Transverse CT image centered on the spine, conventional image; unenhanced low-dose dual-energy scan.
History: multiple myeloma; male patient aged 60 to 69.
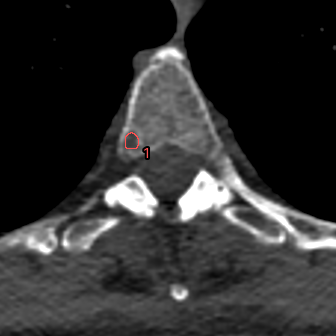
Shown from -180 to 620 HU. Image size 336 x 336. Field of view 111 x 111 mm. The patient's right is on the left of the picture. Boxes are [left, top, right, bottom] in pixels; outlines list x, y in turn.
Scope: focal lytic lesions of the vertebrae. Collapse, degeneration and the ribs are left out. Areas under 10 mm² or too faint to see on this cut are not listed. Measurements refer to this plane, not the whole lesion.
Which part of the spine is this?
The slice lies in the thoracic spine.
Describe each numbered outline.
1. 5 by 4 mm osteolytic lesion, at [126, 133, 137, 147].